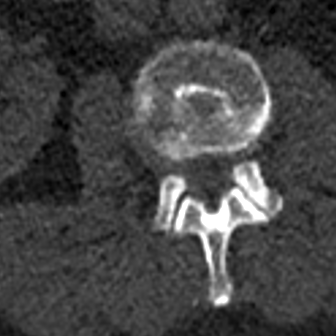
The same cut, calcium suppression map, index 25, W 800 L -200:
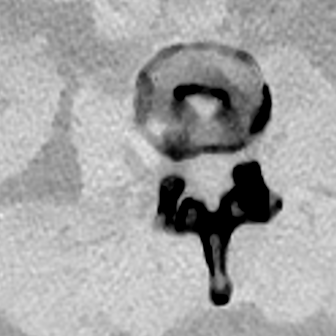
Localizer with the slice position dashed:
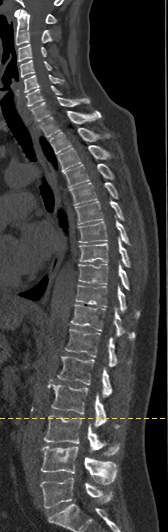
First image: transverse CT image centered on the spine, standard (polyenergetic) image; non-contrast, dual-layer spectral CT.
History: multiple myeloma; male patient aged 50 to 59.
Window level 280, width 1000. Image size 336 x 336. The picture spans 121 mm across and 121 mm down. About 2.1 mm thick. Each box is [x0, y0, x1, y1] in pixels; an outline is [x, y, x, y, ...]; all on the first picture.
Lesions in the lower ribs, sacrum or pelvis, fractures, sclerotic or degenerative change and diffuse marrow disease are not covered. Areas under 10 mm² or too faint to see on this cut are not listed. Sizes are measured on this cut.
Levels in the slice: L2 and L3.
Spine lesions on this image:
No lytic lesion is recorded on this cut.